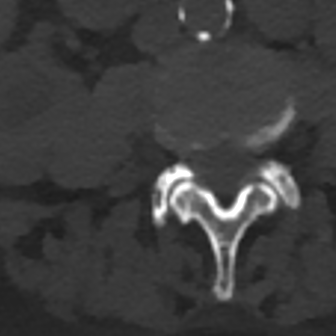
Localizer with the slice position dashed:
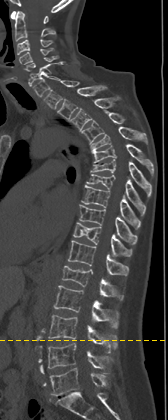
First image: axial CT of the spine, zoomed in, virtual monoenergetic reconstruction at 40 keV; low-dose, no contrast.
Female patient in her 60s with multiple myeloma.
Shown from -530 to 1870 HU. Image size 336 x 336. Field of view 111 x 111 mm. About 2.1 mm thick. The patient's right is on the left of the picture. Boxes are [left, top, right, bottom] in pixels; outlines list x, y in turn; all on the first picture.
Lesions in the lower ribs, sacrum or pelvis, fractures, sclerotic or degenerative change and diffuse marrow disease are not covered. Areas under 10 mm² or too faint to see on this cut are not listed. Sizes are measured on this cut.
Levels in the slice: L3 and L4.
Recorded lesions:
No focal lytic lesion is marked on this image.